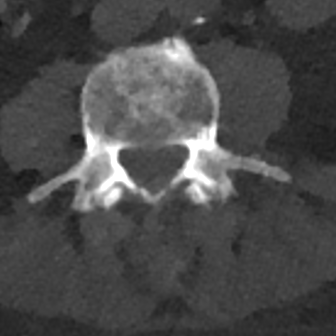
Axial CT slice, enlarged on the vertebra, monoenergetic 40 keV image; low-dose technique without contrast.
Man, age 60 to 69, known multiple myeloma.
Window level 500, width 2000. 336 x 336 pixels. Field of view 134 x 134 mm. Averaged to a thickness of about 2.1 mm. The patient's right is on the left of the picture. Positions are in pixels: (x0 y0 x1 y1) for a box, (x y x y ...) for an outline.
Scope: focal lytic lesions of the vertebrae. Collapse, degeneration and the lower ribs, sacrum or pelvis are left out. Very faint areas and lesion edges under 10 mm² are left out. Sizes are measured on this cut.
The slice lies in the lumbar spine.
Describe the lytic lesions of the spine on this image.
| Finding | Size | Location |
|---|---|---|
| osteolytic lesion | 21 x 15 mm | (175 76 211 124) |